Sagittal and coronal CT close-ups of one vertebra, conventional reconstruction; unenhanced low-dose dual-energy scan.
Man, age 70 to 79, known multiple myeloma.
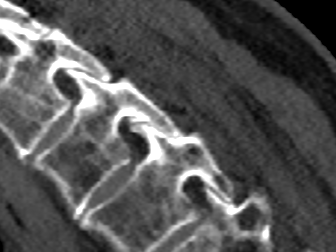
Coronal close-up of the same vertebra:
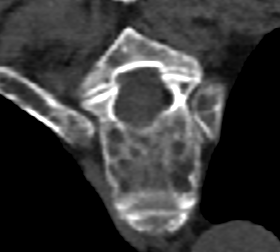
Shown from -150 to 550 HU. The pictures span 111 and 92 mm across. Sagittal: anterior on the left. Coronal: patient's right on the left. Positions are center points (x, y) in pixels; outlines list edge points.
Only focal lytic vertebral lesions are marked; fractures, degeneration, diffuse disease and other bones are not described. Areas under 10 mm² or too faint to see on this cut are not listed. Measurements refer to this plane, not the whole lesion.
The pictures show the thoracic spine.
Centered on T3. Also in view: T1, T2, T4 and T5.
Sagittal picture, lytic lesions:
5 mm lytic lesion, at center (46, 49). 18 mm lytic lesion, at center (80, 166); mean about 10 HU. 11 mm lytic lesion, at center (113, 218); mean about 30 HU. Lytic lesion, 7 mm, at center (157, 219).
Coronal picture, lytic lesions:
9 mm lytic lesion, at center (114, 142). 4 mm lytic lesion, at center (124, 184). 12 mm lytic lesion, in 2 parts (size of the first), center (182, 174) and center (178, 148); mean about -10 HU.